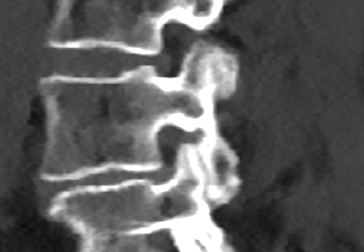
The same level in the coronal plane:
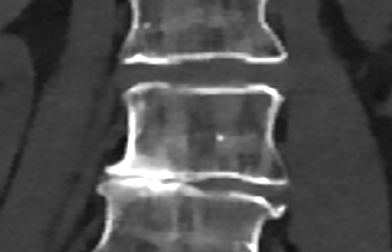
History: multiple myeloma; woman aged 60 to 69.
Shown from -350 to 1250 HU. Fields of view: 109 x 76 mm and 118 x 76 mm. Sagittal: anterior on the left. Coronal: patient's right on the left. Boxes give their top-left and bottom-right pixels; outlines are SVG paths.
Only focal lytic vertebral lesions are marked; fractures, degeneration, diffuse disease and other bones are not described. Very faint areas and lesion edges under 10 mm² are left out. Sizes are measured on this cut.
Two enlarged CT reformats of a vertebra, sagittal then coronal, 40 keV virtual monoenergetic image; unenhanced low-dose dual-energy scan.
Lumbar spine.
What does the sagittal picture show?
| Finding | Size | Location |
|---|---|---|
| focal osteolytic lesion | partly shown | x1=70 y1=0 x2=88 y2=38 |
| focal osteolytic lesion | 14 x 7 mm | x1=88 y1=138 x2=133 y2=162 |
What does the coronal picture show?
| Finding | Size | Location |
|---|---|---|
| focal osteolytic lesion | partly shown | x1=138 y1=0 x2=162 y2=27 |
| focal osteolytic lesion | 6 x 4 mm | x1=146 y1=30 x2=163 y2=44 |
| focal osteolytic lesion | 8 x 6 mm | x1=203 y1=28 x2=224 y2=49 |
| focal osteolytic lesion | 6 x 4 mm | x1=152 y1=105 x2=166 y2=122 |
| focal osteolytic lesion | 23 x 9 mm | x1=184 y1=94 x2=215 y2=171 |
| focal osteolytic lesion | 9 x 6 mm | x1=238 y1=149 x2=261 y2=171 |
| focal osteolytic lesion | 6 x 4 mm | x1=271 y1=159 x2=283 y2=177 |
| focal osteolytic lesion | 9 x 4 mm | in 2 parts (size of the first), x1=179 y1=202 x2=192 y2=231 and x1=135 y1=242 x2=156 y2=251 |
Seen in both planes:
The lesion at x1=88 y1=138 x2=133 y2=162 (sagittal) is the one at x1=238 y1=149 x2=261 y2=171 (coronal): 14 mm front to back, 7 mm side to side, 7 mm tall.